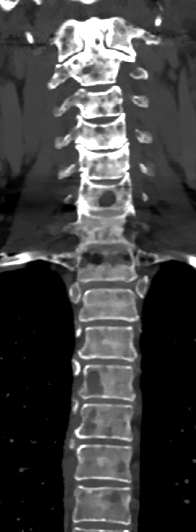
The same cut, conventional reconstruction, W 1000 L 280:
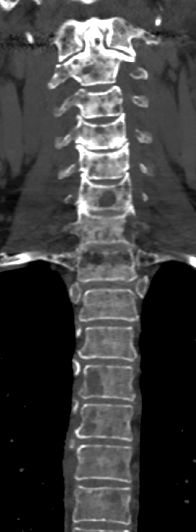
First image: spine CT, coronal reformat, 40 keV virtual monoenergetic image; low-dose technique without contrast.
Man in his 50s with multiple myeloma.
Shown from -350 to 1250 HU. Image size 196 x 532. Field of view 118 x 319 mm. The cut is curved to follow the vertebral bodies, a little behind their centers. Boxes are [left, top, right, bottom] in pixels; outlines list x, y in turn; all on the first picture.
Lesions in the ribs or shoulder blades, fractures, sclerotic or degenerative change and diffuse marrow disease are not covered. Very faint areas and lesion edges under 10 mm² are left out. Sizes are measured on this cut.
Vertebrae in view: C1 to T8.
Findings:
11 by 6 mm focal osteolytic lesion, at [82, 66, 99, 77]. Focal osteolytic lesion, 5 by 3 mm, at [80, 97, 87, 102]. Focal osteolytic lesion, 6 by 4 mm, at [113, 104, 119, 112]. Focal osteolytic lesion, 6 by 4 mm, at [95, 127, 104, 133]. 12 by 9 mm focal osteolytic lesion, at [98, 191, 115, 206]. 5 by 3 mm focal osteolytic lesion, at [123, 182, 128, 189]. Focal osteolytic lesion, 16 by 7 mm, at [123, 214, 135, 240]. 16 by 10 mm focal osteolytic lesion, at [79, 251, 102, 268]. 12 by 5 mm focal osteolytic lesion, at [112, 254, 130, 263]. 6 by 5 mm focal osteolytic lesion, at [82, 347, 92, 354]. 15 by 9 mm focal osteolytic lesion, at [86, 370, 102, 393]. 15 by 7 mm focal osteolytic lesion, at [84, 409, 95, 432]. 6 by 3 mm focal osteolytic lesion, at [107, 427, 111, 435]. 7 by 4 mm focal osteolytic lesion, at [118, 462, 125, 471]. Focal osteolytic lesion, 6 by 3 mm, at [78, 508, 82, 518]. Focal osteolytic lesion, 9 by 7 mm, at [106, 491, 120, 502].
Total: 16 focal osteolytic lesions.